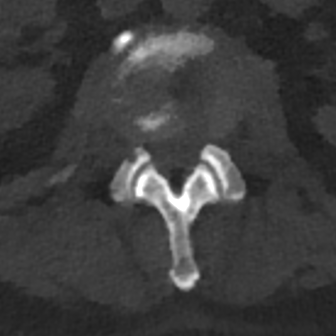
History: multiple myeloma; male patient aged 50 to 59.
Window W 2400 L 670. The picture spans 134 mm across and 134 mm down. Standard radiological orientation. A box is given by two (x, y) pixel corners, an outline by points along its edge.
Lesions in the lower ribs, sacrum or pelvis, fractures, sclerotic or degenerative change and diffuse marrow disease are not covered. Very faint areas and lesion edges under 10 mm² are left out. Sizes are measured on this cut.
Axial CT of the spine, zoomed in, virtual monoenergetic reconstruction at 40 keV; non-contrast, dual-layer spectral CT.
Region: lumbar spine.
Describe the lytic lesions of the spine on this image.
No lytic lesion was outlined on this cut.